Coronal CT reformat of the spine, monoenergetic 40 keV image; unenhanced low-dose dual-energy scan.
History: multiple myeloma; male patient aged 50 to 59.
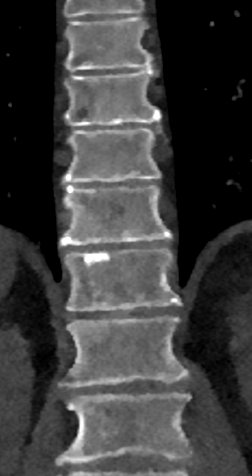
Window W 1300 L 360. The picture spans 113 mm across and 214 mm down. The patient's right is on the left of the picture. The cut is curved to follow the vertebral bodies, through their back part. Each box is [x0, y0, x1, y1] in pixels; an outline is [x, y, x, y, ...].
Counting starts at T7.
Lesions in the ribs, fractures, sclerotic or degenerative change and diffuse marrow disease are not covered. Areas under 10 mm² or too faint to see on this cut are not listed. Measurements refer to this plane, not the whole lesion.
Levels shown: T7 to L3.
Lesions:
Osteolytic lesion, 10 by 4 mm, at [73, 54, 92, 64]. Osteolytic lesion, 14 by 7 mm, at [70, 82, 96, 105]. 6 by 5 mm osteolytic lesion, at [75, 107, 87, 118].
Total: three osteolytic lesions. The largest measures 14 by 7 mm.